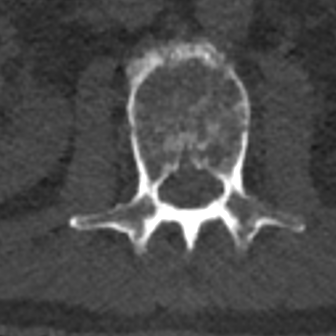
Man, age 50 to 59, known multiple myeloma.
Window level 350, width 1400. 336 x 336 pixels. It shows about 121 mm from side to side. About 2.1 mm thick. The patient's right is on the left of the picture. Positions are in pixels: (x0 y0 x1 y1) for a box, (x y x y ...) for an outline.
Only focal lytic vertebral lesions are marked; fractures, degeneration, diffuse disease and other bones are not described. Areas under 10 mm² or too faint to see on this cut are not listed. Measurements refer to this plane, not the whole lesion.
Transverse CT image centered on the spine, standard (polyenergetic) image; unenhanced low-dose dual-energy scan.
The slice lies in the lumbar spine.
The vertebra's cross-section is at (71 42 305 253).
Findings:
46 x 29 mm osteolytic lesion, seen as 2 separate areas, of which the first was measured, outline (190 61 198 61 209 71 218 71 231 80 239 91 239 98 227 107 221 88 211 83 209 76 205 77 207 88 197 98 184 86 163 95 157 104 170 109 161 118 152 120 155 131 162 133 162 141 152 154 162 151 171 153 173 158 167 160 160 167 159 175 152 179 139 150 137 130 142 120 137 115 145 105 137 99 137 91 156 69 172 73) and outline (231 124 239 128 239 148 230 155 225 155 217 165 211 165 211 160 207 156 200 157 198 154 207 150 211 143 223 142 229 136); attenuation near 70 HU. Osteolytic lesion, 6 x 3 mm, at (182 149 191 166).
Summary: two osteolytic lesions. The largest measures 46 x 29 mm.